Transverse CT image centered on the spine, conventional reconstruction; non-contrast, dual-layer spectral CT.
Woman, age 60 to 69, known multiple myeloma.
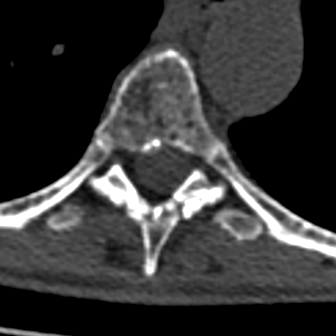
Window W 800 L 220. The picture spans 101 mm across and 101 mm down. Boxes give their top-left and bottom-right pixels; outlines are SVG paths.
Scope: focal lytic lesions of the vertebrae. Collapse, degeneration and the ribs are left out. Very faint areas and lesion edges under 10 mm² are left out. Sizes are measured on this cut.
Region: thoracic spine.
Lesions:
12 x 8 mm focal lytic lesion, at x1=124 y1=79 x2=151 y2=113.
Total: one focal lytic lesion.